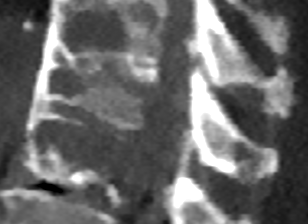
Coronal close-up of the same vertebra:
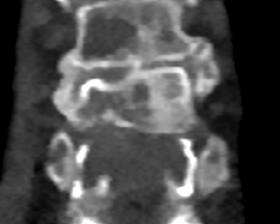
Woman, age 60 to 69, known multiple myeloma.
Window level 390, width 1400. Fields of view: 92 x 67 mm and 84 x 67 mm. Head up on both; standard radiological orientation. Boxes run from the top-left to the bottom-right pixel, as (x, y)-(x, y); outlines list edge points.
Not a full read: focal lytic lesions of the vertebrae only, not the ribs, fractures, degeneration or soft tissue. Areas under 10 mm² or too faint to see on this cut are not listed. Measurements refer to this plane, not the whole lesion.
Spine CT, one level in sagittal and coronal reformats, monoenergetic 40 keV image; low-dose technique without contrast.
Region: thoracic spine.
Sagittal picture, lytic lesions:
Lytic lesion, 20 x 12 mm, seen as 2 separate areas, of which the first was measured, (63, 10)-(126, 51) and (140, 3)-(156, 19).
Lytic lesion, 11 x 8 mm, at (49, 68)-(84, 97).
Lytic lesion, 12 x 6 mm, at (113, 76)-(152, 99).
Lytic lesion, 7 x 4 mm, at (237, 148)-(259, 166).
Lytic lesion, 28 x 15 mm, outline (44, 120) (92, 126) (114, 137) (113, 180) (100, 177) (88, 168) (70, 171) (70, 165) (53, 145) (41, 153) (33, 136).
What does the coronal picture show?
- Lytic lesion, 18 x 13 mm, at (83, 13)-(134, 59).
- Lytic lesion, 6 x 4 mm, at (133, 83)-(147, 101).
- Lytic lesion, 9 x 5 mm, seen as 2 separate areas, of which the first was measured, (171, 150)-(186, 181) and (83, 163)-(98, 186).
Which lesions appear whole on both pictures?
Sagittal (113, 76)-(152, 99) matches coronal (133, 83)-(147, 101); AP 12 mm, transverse 4 mm, craniocaudal 7 mm.